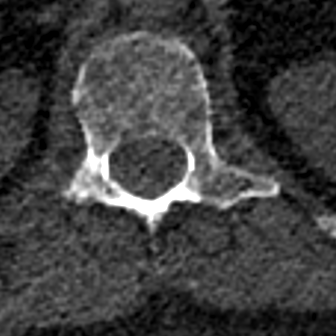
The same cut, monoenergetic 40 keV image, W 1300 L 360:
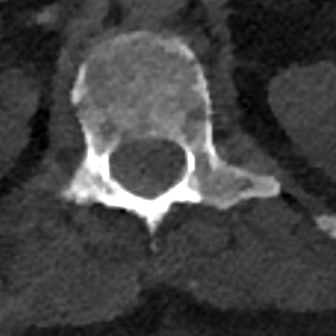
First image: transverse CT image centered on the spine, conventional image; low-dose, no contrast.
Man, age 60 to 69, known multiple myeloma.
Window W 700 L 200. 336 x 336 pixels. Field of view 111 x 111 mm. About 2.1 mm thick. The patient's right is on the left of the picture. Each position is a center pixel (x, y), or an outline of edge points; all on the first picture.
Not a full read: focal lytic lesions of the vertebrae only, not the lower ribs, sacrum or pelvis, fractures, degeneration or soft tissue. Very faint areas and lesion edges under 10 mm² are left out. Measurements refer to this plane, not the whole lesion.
Lumbar spine.
Findings:
[{"label": "focal osteolytic lesion", "size": "12 by 8 mm", "location": "center (97, 75)"},
{"label": "focal osteolytic lesion", "size": "5 by 3 mm", "location": "center (108, 131)"},
{"label": "focal osteolytic lesion", "size": "10 by 5 mm", "location": "center (194, 119)"}]